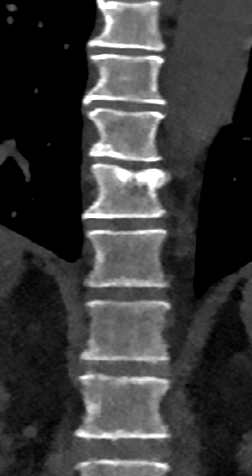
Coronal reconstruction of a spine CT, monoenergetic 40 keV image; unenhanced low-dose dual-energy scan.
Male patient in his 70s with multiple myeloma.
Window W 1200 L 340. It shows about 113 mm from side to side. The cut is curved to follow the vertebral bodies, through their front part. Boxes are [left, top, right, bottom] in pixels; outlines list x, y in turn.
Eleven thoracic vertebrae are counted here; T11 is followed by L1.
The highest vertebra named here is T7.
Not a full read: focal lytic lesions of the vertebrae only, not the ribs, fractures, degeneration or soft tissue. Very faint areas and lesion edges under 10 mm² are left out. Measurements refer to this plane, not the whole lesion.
The image shows T7 to L3.
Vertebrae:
T7: [90, 0, 163, 50]
T8: [84, 55, 163, 103]
T9: [88, 109, 162, 159]
T10: [86, 164, 167, 217]
T11: [86, 229, 167, 287]
L1: [82, 302, 168, 359]
L2: [77, 374, 168, 438]
L3: [76, 460, 167, 475]
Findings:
No lytic lesion is recorded on this cut.